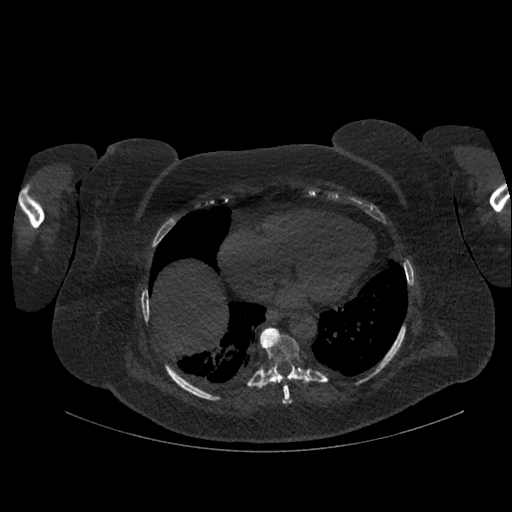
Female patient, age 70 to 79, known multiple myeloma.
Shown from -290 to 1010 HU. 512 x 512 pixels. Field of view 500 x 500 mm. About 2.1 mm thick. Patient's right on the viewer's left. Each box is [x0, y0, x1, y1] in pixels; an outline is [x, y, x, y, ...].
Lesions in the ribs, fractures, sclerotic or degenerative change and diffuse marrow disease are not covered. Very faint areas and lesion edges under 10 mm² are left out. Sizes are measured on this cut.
Transverse CT image of the body, conventional image; unenhanced low-dose dual-energy scan.
Region: thoracic spine.
The vertebra's cross-section is at [258, 328, 310, 387].
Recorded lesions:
| Label | Size on this cut | Position |
|---|---|---|
| focal osteolytic lesion | 1.3 x 0.9 cm | seen as 2 separate areas, of which the first was measured, [271, 346, 282, 355] and [269, 358, 273, 362] |
| focal osteolytic lesion | 0.8 x 0.6 cm | [291, 358, 297, 365] |